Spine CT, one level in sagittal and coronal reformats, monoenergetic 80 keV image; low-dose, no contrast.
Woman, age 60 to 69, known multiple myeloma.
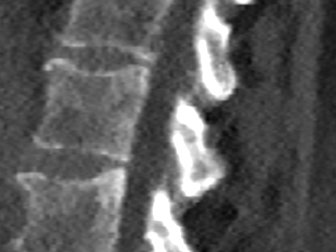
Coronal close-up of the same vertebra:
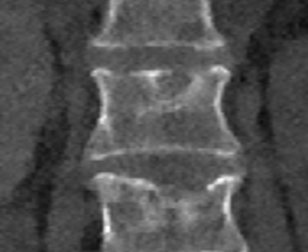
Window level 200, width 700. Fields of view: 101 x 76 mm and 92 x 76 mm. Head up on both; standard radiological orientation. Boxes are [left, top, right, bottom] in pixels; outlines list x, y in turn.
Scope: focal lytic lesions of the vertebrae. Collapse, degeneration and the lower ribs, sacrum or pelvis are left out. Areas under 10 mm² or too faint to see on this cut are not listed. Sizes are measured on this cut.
Region: thoracic and lumbar spine.
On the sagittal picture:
| Finding | Size | Location |
|---|---|---|
| focal lytic lesion | 1.0 x 0.8 cm | [121, 11, 149, 45] |
| focal lytic lesion | 1.7 x 0.7 cm | outline [56, 69, 82, 80, 106, 79, 104, 94, 97, 99, 84, 97, 70, 81, 57, 77, 53, 72] |
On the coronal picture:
| Label | Size on this cut | Position |
|---|---|---|
| focal lytic lesion | 0.8 x 0.6 cm | [178, 21, 203, 41] |
| focal lytic lesion | 1.0 x 0.6 cm | [114, 79, 148, 99] |
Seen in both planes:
The lesion at [53, 69, 107, 99] (sagittal) is the one at [114, 79, 148, 99] (coronal): 16 mm front to back, 10 mm side to side, 9 mm tall.